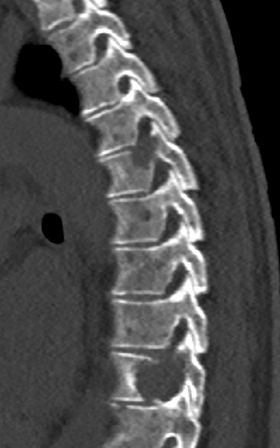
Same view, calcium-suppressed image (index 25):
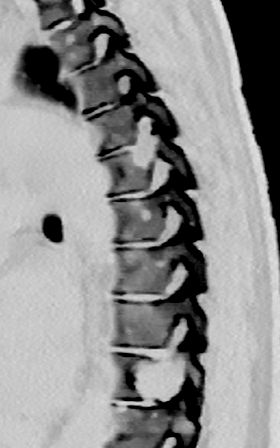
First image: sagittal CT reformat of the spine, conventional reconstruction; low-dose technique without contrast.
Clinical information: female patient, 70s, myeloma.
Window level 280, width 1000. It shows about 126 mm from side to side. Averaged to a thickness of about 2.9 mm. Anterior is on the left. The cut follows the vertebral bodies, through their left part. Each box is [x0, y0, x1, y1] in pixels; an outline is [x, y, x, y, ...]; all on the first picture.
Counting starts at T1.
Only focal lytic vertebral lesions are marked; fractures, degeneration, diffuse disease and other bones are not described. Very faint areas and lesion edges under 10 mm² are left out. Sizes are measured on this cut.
The image shows T1 to T10.
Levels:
T1: [33, 0, 108, 29]
T2: [51, 0, 130, 70]
T3: [72, 38, 156, 113]
T4: [88, 80, 178, 154]
T5: [101, 122, 197, 196]
T6: [110, 170, 202, 244]
T7: [112, 222, 206, 294]
T8: [112, 276, 208, 352]
T9: [111, 332, 206, 413]
T10: [105, 391, 199, 447]
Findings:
Focal lytic lesion, 9 x 6 mm, at [133, 152, 147, 167].
Focal lytic lesion, 4 x 4 mm, at [142, 210, 150, 219].
Focal lytic lesion, 4 x 3 mm, at [157, 261, 165, 268].
Focal lytic lesion, 25 x 18 mm, outline [159, 356, 182, 358, 184, 361, 182, 380, 177, 383, 162, 382, 158, 386, 160, 396, 148, 401, 138, 388, 139, 369, 134, 367, 141, 361, 156, 361].